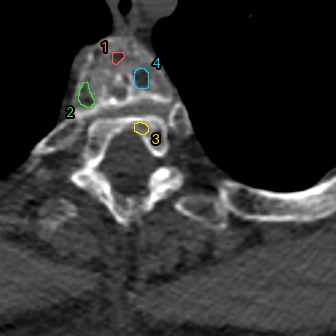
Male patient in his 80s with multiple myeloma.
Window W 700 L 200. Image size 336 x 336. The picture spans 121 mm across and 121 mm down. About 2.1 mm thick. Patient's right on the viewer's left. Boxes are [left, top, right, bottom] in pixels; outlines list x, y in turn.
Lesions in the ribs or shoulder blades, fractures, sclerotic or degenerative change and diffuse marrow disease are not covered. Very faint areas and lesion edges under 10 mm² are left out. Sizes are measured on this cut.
Axial CT of the spine, zoomed in, standard (polyenergetic) image; low-dose, no contrast.
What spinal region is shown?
The slice lies in the thoracic spine.
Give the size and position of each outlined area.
1. Lytic lesion, 5 x 3 mm, at [113, 53, 123, 63].
2. Lytic lesion, 9 x 5 mm, at [79, 83, 93, 106].
3. Lytic lesion, 5 x 4 mm, at [135, 123, 147, 133].
4. Lytic lesion, 7 x 4 mm, at [135, 69, 147, 87].